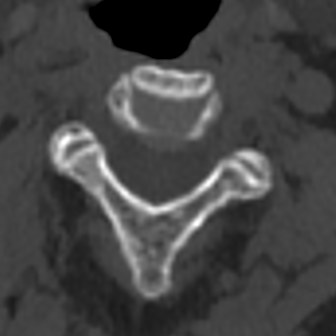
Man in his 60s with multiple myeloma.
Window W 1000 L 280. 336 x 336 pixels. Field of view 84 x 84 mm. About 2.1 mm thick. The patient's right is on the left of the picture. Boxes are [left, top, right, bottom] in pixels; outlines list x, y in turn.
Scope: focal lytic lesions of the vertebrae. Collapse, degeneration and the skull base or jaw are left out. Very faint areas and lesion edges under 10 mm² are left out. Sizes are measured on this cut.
Axial CT slice, enlarged on the vertebra, monoenergetic 80 keV image; unenhanced low-dose dual-energy scan.
The slice cuts parts of C2 and C3.
C2 lies at [54, 62, 268, 296].
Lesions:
No lytic lesion is recorded on this cut.